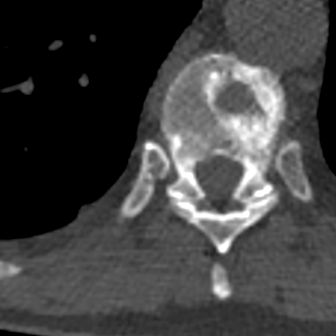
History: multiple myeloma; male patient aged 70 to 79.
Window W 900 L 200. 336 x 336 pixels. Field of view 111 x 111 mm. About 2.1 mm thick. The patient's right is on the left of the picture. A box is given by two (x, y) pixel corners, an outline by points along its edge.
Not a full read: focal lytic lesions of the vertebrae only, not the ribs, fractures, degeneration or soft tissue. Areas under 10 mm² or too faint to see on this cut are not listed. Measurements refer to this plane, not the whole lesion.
Axial CT slice, enlarged on the vertebra, virtual monoenergetic reconstruction at 80 keV; non-contrast, dual-layer spectral CT.
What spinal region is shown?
Region: thoracic spine.
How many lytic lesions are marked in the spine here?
No focal lytic lesion is marked on this image.